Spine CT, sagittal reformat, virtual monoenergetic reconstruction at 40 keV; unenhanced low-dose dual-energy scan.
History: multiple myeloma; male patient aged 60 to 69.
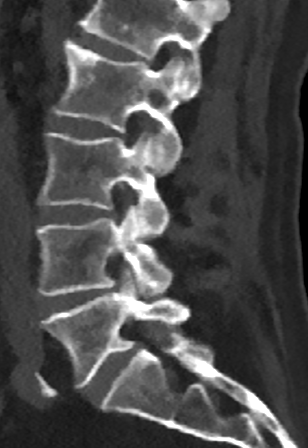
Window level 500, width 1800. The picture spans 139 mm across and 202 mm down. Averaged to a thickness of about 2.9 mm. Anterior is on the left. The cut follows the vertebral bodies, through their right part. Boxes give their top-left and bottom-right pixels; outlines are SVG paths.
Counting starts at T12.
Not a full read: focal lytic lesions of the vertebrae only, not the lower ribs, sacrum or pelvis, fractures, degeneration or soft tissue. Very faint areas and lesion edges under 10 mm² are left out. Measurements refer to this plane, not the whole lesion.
The image shows T12 to L5.
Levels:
T12: x1=215 y1=0 x2=227 y2=19; L1: x1=78 y1=0 x2=215 y2=99; L2: x1=53 y1=40 x2=184 y2=172; L3: x1=39 y1=132 x2=168 y2=235; L4: x1=37 y1=207 x2=173 y2=296; L5: x1=41 y1=285 x2=189 y2=386
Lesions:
Focal lytic lesion, partly visible, outline M104 0H168L165 5L166 17L173 23L170 28L164 30L163 26L159 28L146 26L140 34L135 30L139 25L137 21L129 26L119 21L116 31L120 35L127 33L129 29L132 30L131 41L125 36L119 39L113 35L115 26L106 23L116 21L117 17L112 12L104 15L102 11Z. Focal lytic lesion, 9 x 6 mm, at x1=150 y1=92 x2=166 y2=104.
In all, two focal lytic lesions on this image.